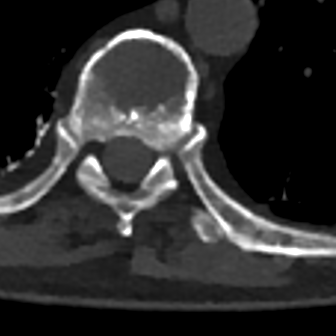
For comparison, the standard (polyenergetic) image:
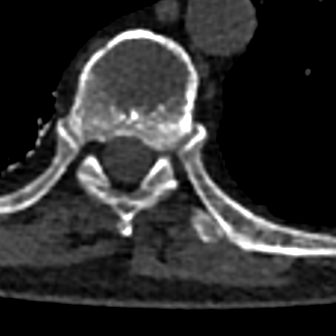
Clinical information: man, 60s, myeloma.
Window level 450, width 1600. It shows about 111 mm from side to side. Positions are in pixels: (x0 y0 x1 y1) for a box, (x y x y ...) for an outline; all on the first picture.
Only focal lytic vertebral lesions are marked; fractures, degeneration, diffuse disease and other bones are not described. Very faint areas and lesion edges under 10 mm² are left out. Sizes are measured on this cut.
Top picture: transverse CT image centered on the spine, monoenergetic 40 keV image; unenhanced low-dose dual-energy scan.
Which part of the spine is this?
Region: thoracic spine.
Vertebra: (70 29 196 225).
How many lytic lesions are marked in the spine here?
One osteolytic lesion.
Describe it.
Osteolytic lesion, 32 mm, outline (133 39 159 44 184 63 187 80 183 96 168 97 166 104 159 103 151 111 143 105 131 105 125 110 117 107 93 67 120 42).